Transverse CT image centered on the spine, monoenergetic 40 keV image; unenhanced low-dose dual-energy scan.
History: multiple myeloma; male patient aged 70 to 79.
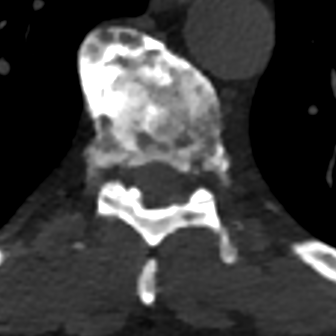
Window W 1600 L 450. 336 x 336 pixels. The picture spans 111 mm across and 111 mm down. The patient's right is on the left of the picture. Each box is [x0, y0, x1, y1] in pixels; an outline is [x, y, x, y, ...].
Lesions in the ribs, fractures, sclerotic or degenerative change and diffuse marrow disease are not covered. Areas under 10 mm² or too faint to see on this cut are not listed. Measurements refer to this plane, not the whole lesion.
Region: thoracic spine.
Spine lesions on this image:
- 5 mm osteolytic lesion, at [140, 133, 151, 145].
- 6 mm osteolytic lesion, at [175, 136, 192, 146].